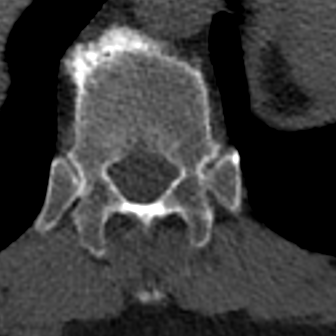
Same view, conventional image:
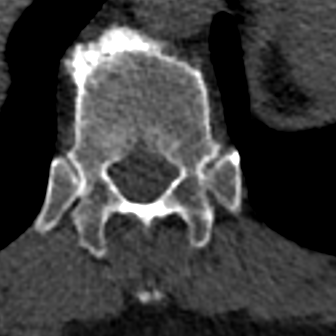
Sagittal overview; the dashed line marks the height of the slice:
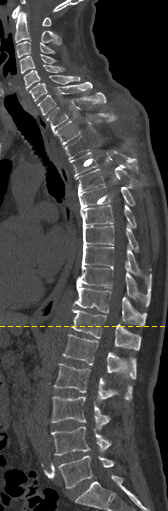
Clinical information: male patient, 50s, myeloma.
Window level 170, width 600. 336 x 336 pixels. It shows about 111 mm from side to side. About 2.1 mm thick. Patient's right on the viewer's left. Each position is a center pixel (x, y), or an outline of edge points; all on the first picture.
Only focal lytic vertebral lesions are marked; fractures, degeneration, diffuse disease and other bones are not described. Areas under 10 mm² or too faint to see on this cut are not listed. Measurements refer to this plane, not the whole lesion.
First image: transverse CT image centered on the spine, monoenergetic 120 keV image; low-dose, no contrast.
This is T12.
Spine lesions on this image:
7 x 5 mm osteolytic lesion, at center (98, 192).
10 x 7 mm osteolytic lesion, at center (184, 191).